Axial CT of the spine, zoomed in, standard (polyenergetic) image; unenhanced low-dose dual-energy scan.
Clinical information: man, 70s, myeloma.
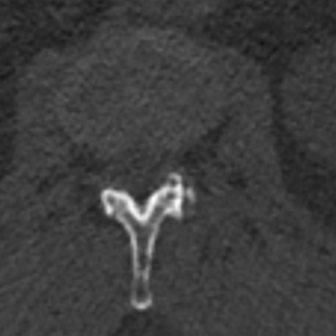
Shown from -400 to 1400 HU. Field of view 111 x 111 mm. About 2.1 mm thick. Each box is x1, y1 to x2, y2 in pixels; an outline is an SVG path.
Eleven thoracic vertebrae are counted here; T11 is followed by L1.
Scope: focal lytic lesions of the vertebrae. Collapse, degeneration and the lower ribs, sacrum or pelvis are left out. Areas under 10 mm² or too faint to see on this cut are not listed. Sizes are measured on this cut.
The slice lies in the lumbar spine.
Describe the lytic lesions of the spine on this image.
No focal lytic lesion is marked on this image.